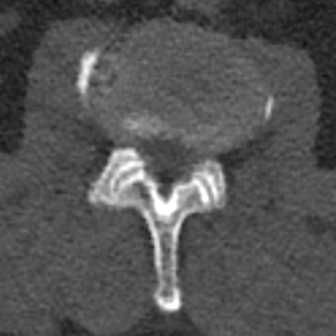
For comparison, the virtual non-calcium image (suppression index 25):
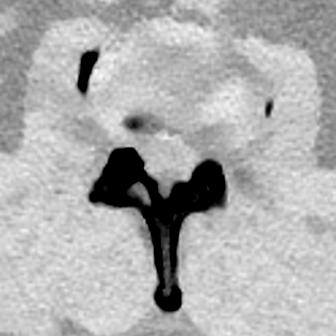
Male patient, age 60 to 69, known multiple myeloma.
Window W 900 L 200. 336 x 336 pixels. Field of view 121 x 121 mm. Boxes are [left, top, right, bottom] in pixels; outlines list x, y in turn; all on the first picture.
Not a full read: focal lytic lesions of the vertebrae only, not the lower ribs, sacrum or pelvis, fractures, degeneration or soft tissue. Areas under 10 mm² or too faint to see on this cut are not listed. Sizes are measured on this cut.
Top picture: spine CT, axial close-up, monoenergetic 80 keV image; low-dose, no contrast.
The slice lies in the lumbar spine.
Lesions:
No lytic lesion is recorded on this cut.